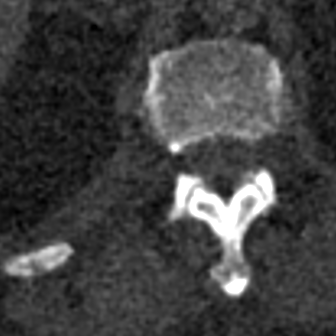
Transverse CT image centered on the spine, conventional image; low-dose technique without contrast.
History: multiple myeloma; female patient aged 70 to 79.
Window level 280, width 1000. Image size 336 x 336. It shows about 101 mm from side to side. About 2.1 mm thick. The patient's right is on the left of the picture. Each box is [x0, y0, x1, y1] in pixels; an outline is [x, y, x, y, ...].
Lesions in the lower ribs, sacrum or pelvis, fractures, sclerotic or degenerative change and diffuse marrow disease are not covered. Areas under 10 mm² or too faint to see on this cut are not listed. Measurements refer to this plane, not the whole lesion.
Region: thoracic and lumbar spine.
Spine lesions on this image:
No lytic lesion was outlined on this cut.